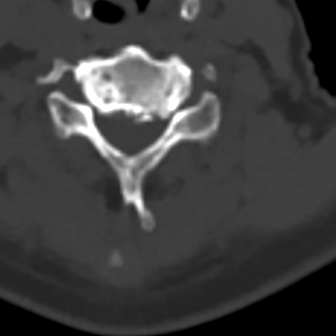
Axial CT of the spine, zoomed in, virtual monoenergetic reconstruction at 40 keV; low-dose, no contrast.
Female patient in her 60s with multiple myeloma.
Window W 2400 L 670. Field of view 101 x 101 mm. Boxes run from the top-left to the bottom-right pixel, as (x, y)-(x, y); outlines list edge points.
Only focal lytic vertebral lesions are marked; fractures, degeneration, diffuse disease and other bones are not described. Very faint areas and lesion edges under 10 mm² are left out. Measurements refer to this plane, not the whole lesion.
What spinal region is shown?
The slice lies in the cervical spine.
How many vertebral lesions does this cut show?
No focal lytic lesion is marked on this image.